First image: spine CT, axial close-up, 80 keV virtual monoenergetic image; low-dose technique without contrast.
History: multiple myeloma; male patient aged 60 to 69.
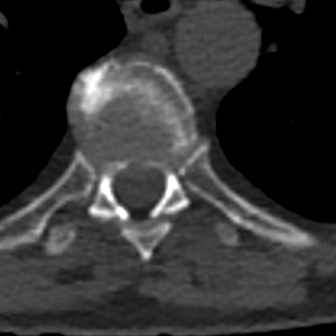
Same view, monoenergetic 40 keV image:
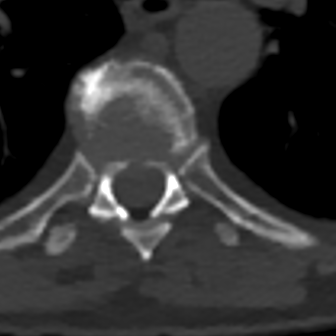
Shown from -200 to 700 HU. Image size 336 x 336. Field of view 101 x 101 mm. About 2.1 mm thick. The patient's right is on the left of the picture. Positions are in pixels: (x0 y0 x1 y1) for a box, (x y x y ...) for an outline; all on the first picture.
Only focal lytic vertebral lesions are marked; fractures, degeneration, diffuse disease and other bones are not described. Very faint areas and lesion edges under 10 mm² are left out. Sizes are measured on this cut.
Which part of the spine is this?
Region: thoracic spine.
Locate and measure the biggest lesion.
No lytic lesion is recorded on this cut.